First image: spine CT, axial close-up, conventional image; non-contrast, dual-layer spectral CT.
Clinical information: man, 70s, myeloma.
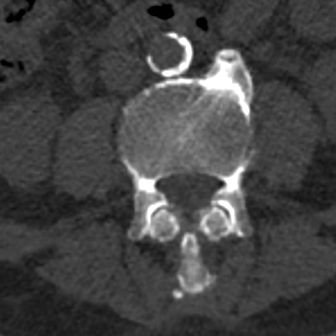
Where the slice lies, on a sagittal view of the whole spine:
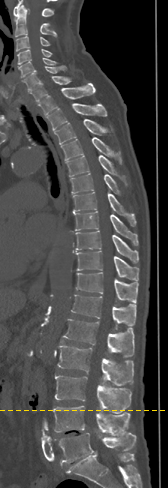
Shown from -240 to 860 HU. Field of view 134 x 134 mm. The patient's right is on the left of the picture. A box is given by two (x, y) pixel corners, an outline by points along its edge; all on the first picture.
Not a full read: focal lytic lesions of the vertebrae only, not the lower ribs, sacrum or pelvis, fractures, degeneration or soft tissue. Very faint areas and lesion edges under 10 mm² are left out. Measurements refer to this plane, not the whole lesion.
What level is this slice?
The slice cuts parts of L3 and L4.
L4 lies at (117, 50)-(255, 240).
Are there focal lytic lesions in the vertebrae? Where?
No focal lytic lesion is marked on this image.